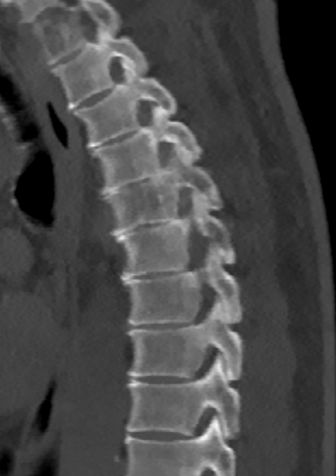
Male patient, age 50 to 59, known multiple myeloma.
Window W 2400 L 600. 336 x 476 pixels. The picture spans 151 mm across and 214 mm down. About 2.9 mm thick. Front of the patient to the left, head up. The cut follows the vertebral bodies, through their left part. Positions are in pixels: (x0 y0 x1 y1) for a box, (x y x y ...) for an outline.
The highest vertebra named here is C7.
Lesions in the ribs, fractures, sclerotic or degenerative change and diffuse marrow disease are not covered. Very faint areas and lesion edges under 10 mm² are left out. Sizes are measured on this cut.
Spine CT, sagittal reformat, virtual monoenergetic reconstruction at 40 keV; low-dose technique without contrast.
Vertebrae in view: C7 to T10.
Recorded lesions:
22 mm focal lytic lesion, outline (56 7 65 11 71 11 72 13 68 15 67 22 64 21 64 16 61 14 59 16 59 21 51 26 59 31 54 37 54 46 56 47 57 52 52 54 47 48 47 36 43 27 51 23 51 12). 8 mm focal lytic lesion, at (147 192 158 209).
Total: two focal lytic lesions. The largest measures 22 mm.